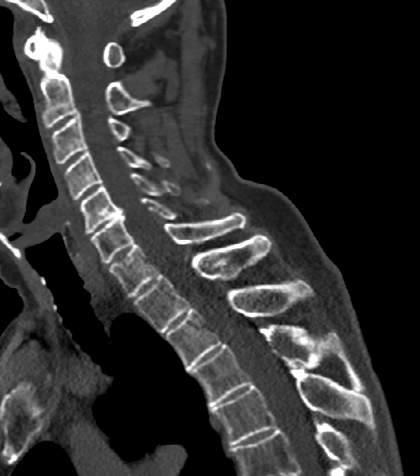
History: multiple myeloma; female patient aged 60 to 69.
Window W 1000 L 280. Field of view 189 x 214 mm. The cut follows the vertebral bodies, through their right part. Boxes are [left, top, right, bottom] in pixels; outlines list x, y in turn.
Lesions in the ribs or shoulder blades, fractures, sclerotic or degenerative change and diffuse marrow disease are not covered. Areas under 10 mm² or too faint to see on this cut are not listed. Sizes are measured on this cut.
Sagittal CT reformat of the spine, conventional reconstruction; unenhanced low-dose dual-energy scan.
Vertebrae in view: C1 to T5.
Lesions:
- Lytic lesion, 5 by 3 mm, at [49, 88, 55, 98].
- Lytic lesion, 9 by 5 mm, at [100, 237, 112, 252].
- Lytic lesion, 16 by 8 mm, at [273, 335, 305, 357]; mean about 30 HU.
- Lytic lesion, partly visible, at [254, 465, 273, 475].
- Lytic lesion, 14 by 4 mm, at [275, 436, 285, 465].